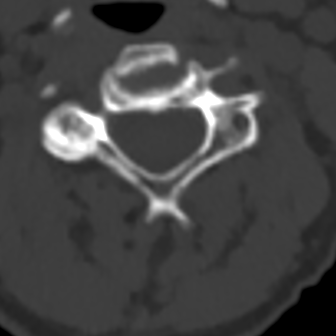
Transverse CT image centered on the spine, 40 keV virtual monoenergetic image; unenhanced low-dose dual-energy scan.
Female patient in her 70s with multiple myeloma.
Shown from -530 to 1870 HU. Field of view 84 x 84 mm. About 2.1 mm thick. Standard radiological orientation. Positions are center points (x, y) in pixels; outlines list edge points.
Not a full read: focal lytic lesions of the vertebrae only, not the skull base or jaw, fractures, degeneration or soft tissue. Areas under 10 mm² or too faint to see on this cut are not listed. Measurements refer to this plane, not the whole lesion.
The slice lies in the cervical spine.
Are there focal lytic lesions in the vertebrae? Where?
No focal lytic lesion is marked on this image.